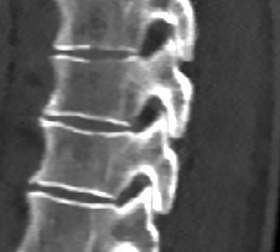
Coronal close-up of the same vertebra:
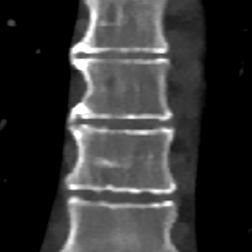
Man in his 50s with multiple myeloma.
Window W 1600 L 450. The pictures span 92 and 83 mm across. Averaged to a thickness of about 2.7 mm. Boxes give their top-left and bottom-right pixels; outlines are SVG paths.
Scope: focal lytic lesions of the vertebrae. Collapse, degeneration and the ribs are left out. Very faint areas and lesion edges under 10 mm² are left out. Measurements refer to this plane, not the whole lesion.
Sagittal and coronal CT close-ups of one vertebra, 40 keV virtual monoenergetic image; low-dose, no contrast.
Thoracic spine.
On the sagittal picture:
Focal lytic lesion, 12 x 7 mm, outline M96 9L102 13L99 17L105 26L97 29L85 28L83 30L85 34L81 38H76L73 34V26L85 23L89 18V13Z. 12 x 7 mm focal lytic lesion, outline M73 69H79L84 75L91 72L97 73L100 78L95 83L96 87L70 89L65 80Z. 8 x 5 mm focal lytic lesion, seen as 2 separate areas, of which the first was measured, x1=71 y1=136 x2=91 y2=158 and x1=55 y1=141 x2=69 y2=155.
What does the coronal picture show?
4 x 3 mm focal lytic lesion, at x1=104 y1=78 x2=114 y2=90. 10 x 4 mm focal lytic lesion, at x1=133 y1=141 x2=152 y2=166.